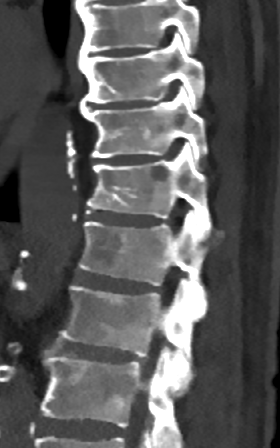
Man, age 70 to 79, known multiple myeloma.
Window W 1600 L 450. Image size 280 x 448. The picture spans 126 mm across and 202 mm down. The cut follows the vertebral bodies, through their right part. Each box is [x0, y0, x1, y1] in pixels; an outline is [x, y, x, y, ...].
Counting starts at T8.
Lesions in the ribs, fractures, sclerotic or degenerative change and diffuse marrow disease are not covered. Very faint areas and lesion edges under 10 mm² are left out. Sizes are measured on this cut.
Sagittal CT reformat of the spine, 40 keV virtual monoenergetic image; low-dose technique without contrast.
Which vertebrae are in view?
Vertebrae in view: T8 to L3.
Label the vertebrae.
T8: [77, 0, 200, 55]
T9: [79, 33, 204, 107]
T10: [81, 88, 206, 159]
T11: [87, 144, 210, 236]
T12: [79, 212, 222, 319]
L1: [61, 280, 194, 395]
L2: [40, 348, 182, 447]
L3: [34, 433, 150, 447]
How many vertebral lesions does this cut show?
Two focal osteolytic lesions.
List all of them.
5 x 3 mm focal osteolytic lesion, at [105, 173, 112, 183].
8 x 7 mm focal osteolytic lesion, at [151, 166, 168, 180].